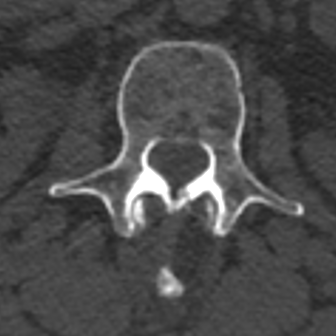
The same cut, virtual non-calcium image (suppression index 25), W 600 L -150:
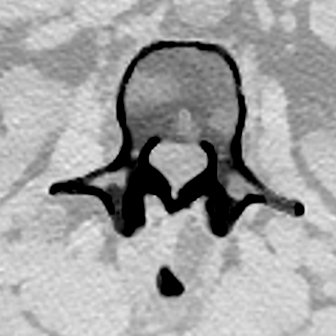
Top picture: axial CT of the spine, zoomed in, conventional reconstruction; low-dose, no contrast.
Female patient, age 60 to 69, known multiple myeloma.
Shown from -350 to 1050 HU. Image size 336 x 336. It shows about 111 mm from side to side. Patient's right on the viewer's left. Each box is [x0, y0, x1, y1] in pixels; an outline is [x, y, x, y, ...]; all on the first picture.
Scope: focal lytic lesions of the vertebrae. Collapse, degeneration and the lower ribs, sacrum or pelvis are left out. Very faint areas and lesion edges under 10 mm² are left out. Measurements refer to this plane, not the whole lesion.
The slice lies in the lumbar spine.
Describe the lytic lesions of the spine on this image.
Lytic lesion, 6 by 4 mm, at [186, 50, 201, 63].
Lytic lesion, 7 by 4 mm, at [208, 115, 229, 128].